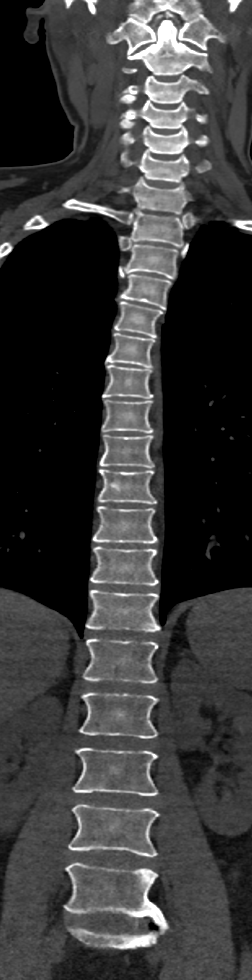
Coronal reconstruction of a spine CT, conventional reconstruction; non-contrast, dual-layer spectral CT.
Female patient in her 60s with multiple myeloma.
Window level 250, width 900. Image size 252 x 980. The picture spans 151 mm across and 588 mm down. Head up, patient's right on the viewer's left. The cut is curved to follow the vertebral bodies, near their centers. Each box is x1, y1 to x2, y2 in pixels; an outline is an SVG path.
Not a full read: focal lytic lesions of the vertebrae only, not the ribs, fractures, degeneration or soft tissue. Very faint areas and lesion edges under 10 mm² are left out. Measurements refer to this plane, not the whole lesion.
Levels shown: C1 to L5.
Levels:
C1: x1=108 y1=14 x2=224 y2=54
C2: x1=122 y1=20 x2=208 y2=74
C3: x1=124 y1=76 x2=208 y2=103
C4: x1=122 y1=96 x2=207 y2=128
C5: x1=121 y1=120 x2=209 y2=154
C6: x1=121 y1=151 x2=211 y2=182
C7: x1=119 y1=178 x2=190 y2=213
T1: x1=131 y1=210 x2=183 y2=246
T2: x1=126 y1=245 x2=177 y2=278
T3: x1=121 y1=275 x2=171 y2=308
T4: x1=114 y1=302 x2=161 y2=337
T5: x1=108 y1=333 x2=154 y2=367
T6: x1=103 y1=365 x2=152 y2=397
T7: x1=103 y1=400 x2=152 y2=432
T8: x1=100 y1=435 x2=152 y2=466
T9: x1=98 y1=470 x2=155 y2=503
T10: x1=93 y1=507 x2=156 y2=542
T11: x1=90 y1=547 x2=157 y2=584
T12: x1=85 y1=590 x2=159 y2=631
L1: x1=83 y1=639 x2=157 y2=683
L2: x1=80 y1=693 x2=157 y2=737
L3: x1=72 y1=748 x2=157 y2=795
L4: x1=69 y1=804 x2=159 y2=856
L5: x1=64 y1=863 x2=167 y2=929
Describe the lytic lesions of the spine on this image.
| Finding | Size | Location |
|---|---|---|
| focal lytic lesion | 4 x 3 mm | x1=132 y1=454 x2=137 y2=460 |